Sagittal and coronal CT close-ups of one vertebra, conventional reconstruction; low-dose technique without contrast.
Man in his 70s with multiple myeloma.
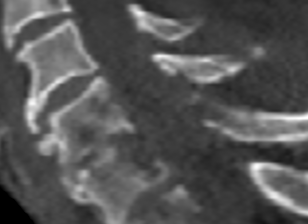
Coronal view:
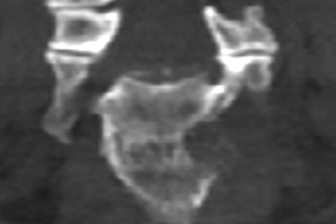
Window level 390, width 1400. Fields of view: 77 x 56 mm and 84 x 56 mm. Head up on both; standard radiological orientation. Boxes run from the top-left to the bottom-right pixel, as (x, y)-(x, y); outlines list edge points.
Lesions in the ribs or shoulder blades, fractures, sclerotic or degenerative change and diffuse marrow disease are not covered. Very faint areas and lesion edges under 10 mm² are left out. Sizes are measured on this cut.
The pictures show the cervical and thoracic spine.
The pictures are centered on C6. Neighbors in view: C4, C5, C7 and T1.
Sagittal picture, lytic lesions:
14 x 8 mm lytic lesion, in 2 parts (size of the first), outline (116, 134) (148, 136) (145, 146) (155, 155) (152, 160) (156, 170) (154, 176) (134, 168) (126, 160) (126, 149) (134, 148) (136, 144) (111, 142) and (79, 128)-(96, 143).
7 x 5 mm lytic lesion, at (90, 98)-(116, 118).
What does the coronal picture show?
- 7 x 4 mm lytic lesion, at (168, 102)-(195, 120).
- 15 x 12 mm lytic lesion, at (185, 114)-(238, 171).
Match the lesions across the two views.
The lesion at (90, 98)-(116, 118) (sagittal) is the one at (168, 102)-(195, 120) (coronal): 7 mm front to back, 7 mm side to side, 5 mm tall.